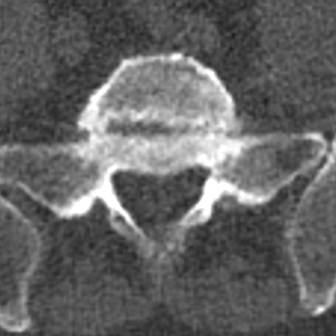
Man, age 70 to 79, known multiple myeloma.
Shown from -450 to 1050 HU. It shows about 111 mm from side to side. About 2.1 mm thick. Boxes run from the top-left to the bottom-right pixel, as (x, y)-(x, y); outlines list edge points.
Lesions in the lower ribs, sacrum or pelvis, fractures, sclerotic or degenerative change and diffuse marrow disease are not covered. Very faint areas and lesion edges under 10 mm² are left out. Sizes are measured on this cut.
Spine CT, axial close-up, conventional reconstruction; low-dose, no contrast.
Lumbar spine.
The vertebra's cross-section is at (78, 54)-(237, 129).
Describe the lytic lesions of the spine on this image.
No lytic lesion was outlined on this cut.